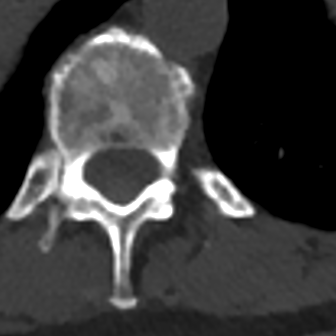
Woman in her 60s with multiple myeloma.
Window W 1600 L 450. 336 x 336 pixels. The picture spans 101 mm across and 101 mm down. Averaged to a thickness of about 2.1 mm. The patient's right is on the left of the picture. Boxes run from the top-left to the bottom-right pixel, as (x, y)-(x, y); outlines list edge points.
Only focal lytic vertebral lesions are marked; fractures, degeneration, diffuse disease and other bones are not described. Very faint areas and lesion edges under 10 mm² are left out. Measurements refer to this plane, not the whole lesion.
Axial CT of the spine, zoomed in, monoenergetic 40 keV image; low-dose, no contrast.
Thoracic spine.
The vertebra's cross-section is at (39, 29)-(194, 308).
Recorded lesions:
[{"label": "lytic lesion", "size": "0.5 x 0.3 cm", "location": "(61, 94)-(70, 111)"},
{"label": "lytic lesion", "size": "0.6 x 0.4 cm", "location": "(94, 104)-(109, 122)"}]